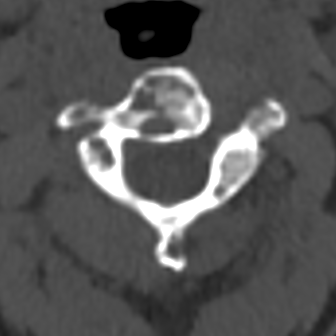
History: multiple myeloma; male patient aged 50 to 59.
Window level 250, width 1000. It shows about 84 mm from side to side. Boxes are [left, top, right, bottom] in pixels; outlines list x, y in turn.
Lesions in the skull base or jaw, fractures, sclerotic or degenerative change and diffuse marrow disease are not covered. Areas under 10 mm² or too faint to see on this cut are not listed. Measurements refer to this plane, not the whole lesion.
Spine CT, axial close-up, conventional image; unenhanced low-dose dual-energy scan.
The slice passes through C2.
The vertebra's cross-section is at [58, 67, 283, 269].
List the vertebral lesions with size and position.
- 14 x 7 mm focal osteolytic lesion, outline [138, 91, 145, 91, 154, 97, 155, 104, 165, 111, 173, 123, 173, 132, 144, 131, 144, 123, 155, 112, 133, 109].